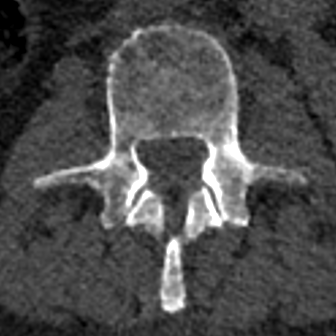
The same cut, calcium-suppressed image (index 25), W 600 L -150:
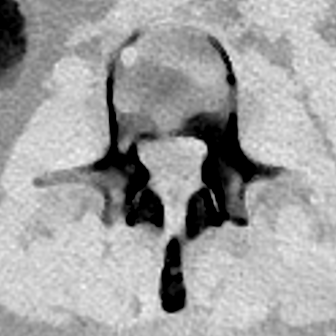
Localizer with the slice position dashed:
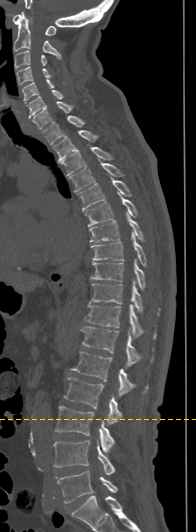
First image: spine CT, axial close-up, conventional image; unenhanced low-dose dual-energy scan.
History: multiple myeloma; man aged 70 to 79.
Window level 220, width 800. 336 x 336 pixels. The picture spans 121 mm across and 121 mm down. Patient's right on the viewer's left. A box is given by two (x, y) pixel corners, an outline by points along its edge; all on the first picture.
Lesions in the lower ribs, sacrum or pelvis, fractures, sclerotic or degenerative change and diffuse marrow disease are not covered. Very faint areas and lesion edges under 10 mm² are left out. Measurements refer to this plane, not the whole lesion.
The slice cuts parts of L2 and L3.
Vertebra: (34, 23)-(304, 228).
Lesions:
7 x 6 mm focal osteolytic lesion, at (121, 47)-(136, 63).
In all, one focal osteolytic lesion on this image.